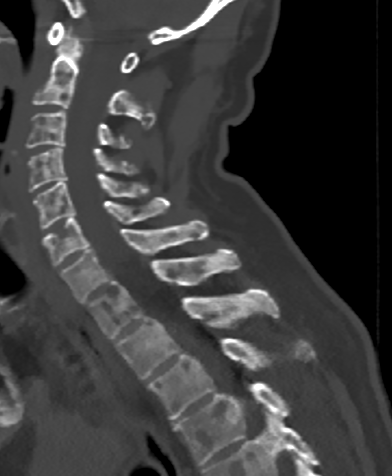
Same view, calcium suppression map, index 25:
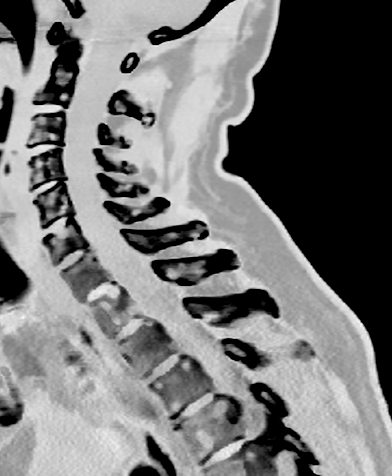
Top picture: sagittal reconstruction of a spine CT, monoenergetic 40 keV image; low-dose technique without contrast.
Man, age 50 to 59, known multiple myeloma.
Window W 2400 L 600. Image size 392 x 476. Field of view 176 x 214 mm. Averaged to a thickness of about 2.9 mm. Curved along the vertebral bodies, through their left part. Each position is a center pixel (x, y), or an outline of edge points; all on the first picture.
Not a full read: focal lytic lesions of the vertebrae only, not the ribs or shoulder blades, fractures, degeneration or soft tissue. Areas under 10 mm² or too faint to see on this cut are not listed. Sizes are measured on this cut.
Vertebrae in view: C1 to T6.
Findings:
5 by 3 mm osteolytic lesion, in 2 parts (size of the first), center (40, 120) and center (38, 135). Osteolytic lesion, 6 by 3 mm, at center (50, 198). 8 by 4 mm osteolytic lesion, at center (63, 205). Osteolytic lesion, 13 by 6 mm, at center (63, 239). 6 by 4 mm osteolytic lesion, at center (105, 307). Osteolytic lesion, 6 by 6 mm, at center (113, 292). 4 by 3 mm osteolytic lesion, at center (175, 406). 10 by 6 mm osteolytic lesion, at center (204, 439). 10 by 6 mm osteolytic lesion, at center (218, 412). Partly shown osteolytic lesion, at center (236, 468).
Summary: ten osteolytic lesions.